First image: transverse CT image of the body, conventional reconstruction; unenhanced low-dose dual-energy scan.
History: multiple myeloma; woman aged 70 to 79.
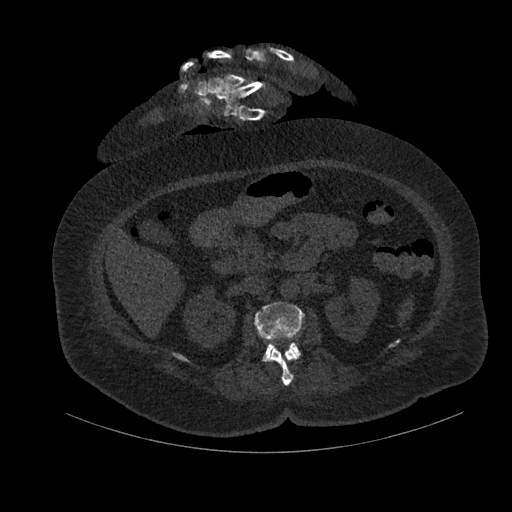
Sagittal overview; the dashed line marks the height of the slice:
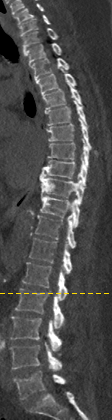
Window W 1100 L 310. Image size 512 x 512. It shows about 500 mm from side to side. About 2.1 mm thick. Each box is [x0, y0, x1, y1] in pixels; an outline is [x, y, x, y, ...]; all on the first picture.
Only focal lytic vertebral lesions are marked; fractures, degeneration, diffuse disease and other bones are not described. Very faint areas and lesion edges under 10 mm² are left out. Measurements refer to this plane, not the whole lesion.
Levels in the slice: L1 and L2.
Spine lesions on this image:
No lytic lesion is recorded on this cut.